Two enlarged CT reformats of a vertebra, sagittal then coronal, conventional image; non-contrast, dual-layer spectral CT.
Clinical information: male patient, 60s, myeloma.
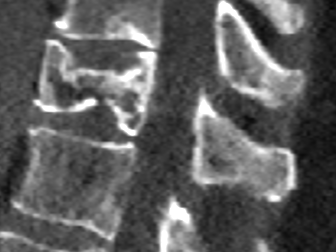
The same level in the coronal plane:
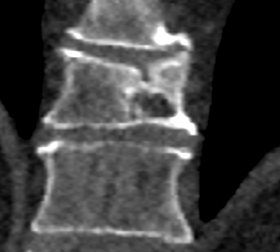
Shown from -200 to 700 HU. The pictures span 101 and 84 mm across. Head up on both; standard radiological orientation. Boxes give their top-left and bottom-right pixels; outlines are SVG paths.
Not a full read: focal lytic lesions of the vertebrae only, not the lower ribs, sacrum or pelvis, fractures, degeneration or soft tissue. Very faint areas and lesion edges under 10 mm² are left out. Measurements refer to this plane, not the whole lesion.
The pictures show the thoracic and lumbar spine.
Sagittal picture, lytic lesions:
Focal osteolytic lesion, 17 x 7 mm, outline M51 74L77 90L93 88L100 94V98L86 95L79 99L61 101L56 97V89L50 80Z.
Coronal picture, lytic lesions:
7 x 4 mm focal osteolytic lesion, at x1=70 y1=94 x2=85 y2=114. Focal osteolytic lesion, 13 x 6 mm, at x1=135 y1=93 x2=173 y2=116.
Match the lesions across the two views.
Sagittal x1=50 y1=74 x2=100 y2=101 matches coronal x1=135 y1=93 x2=173 y2=116.